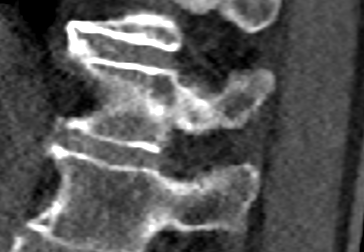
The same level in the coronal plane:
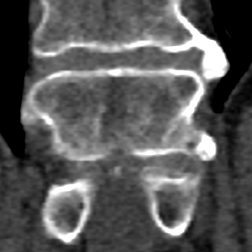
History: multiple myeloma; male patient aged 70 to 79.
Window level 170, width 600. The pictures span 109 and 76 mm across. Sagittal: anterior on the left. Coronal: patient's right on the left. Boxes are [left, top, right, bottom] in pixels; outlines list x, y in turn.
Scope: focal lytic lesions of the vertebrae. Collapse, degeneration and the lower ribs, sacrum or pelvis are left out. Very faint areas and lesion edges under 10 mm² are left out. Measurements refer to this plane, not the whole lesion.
Sagittal and coronal CT close-ups of one vertebra, standard (polyenergetic) image; non-contrast, dual-layer spectral CT.
Thoracic and lumbar spine.
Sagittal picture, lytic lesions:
Focal lytic lesion, 6 by 5 mm, at [152, 77, 171, 94].
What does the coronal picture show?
6 by 5 mm focal lytic lesion, at [159, 205, 176, 222].